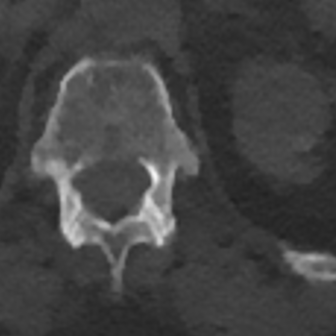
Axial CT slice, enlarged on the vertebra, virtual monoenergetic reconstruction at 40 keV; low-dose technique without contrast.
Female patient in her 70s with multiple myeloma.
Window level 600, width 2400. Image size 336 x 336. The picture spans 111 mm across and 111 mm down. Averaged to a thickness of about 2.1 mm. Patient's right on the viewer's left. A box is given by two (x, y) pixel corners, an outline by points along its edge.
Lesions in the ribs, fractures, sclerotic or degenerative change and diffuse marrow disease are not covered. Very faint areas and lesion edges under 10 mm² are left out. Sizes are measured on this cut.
The slice lies in the thoracic spine.
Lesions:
Focal lytic lesion, 12 mm, seen as 2 separate areas, of which the first was measured, (90, 71)-(112, 105) and (113, 70)-(125, 87).